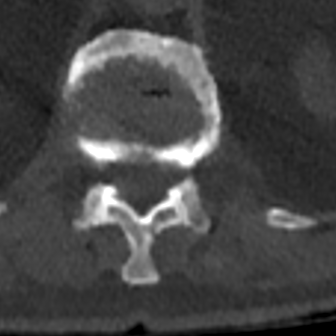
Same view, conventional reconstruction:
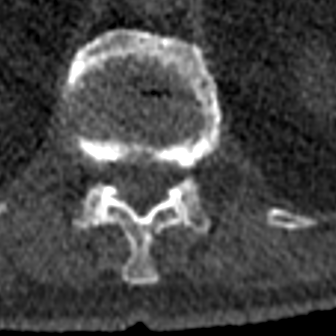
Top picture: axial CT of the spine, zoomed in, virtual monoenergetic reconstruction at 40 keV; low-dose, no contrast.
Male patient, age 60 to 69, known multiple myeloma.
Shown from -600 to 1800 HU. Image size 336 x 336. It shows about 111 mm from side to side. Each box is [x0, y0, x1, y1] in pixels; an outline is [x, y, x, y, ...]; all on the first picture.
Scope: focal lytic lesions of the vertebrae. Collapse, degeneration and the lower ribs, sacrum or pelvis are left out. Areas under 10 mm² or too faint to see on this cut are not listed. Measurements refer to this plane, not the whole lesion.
Thoracic and lumbar spine.
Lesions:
No lytic lesion is recorded on this cut.